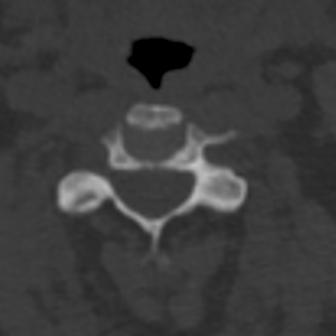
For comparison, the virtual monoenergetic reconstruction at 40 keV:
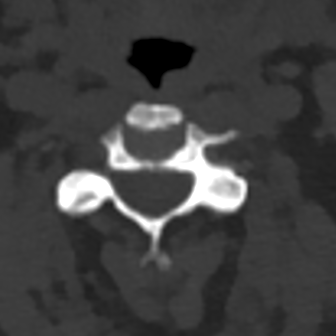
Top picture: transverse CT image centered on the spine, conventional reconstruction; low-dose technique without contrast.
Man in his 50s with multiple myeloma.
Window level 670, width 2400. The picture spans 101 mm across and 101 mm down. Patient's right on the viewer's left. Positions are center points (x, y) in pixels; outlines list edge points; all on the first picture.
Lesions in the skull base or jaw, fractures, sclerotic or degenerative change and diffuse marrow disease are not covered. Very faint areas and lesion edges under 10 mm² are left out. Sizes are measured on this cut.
The slice lies in the cervical spine.
Spine lesions on this image:
No focal lytic lesion is marked on this image.